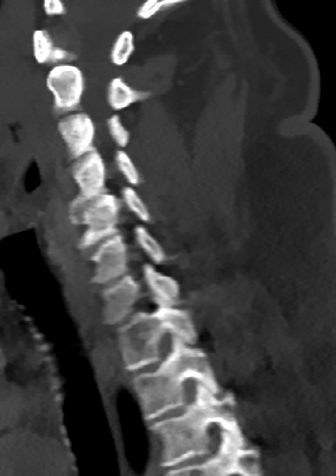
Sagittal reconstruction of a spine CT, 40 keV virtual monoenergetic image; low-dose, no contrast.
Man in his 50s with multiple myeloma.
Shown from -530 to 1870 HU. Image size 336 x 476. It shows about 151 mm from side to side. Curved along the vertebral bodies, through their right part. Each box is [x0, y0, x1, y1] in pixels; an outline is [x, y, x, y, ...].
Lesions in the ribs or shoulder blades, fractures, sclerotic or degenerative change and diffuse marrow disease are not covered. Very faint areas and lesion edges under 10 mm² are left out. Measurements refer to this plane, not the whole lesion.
Vertebrae in view: C1 to T4.
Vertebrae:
C1: [34, 31, 133, 64]
C2: [47, 66, 137, 111]
C3: [58, 114, 126, 156]
C4: [71, 151, 137, 206]
C5: [71, 187, 148, 247]
C6: [90, 227, 163, 283]
C7: [103, 265, 180, 323]
T1: [119, 296, 196, 369]
T2: [132, 336, 219, 419]
T3: [150, 385, 246, 465]
T4: [166, 432, 261, 475]
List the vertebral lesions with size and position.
12 by 7 mm focal lytic lesion, at [127, 325, 144, 351].
Partly shown focal lytic lesion, at [190, 470, 200, 475].